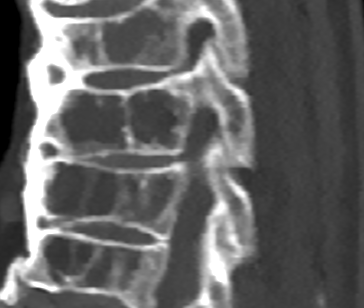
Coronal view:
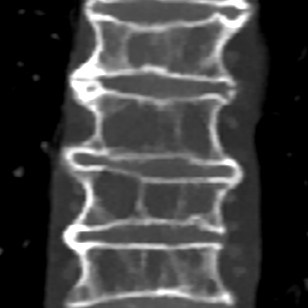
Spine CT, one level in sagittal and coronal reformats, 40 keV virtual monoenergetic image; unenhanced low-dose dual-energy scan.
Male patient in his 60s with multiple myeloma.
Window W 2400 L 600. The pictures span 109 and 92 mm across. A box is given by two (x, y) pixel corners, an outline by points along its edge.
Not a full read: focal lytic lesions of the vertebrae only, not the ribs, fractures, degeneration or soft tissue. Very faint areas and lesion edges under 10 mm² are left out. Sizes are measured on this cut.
The pictures show the thoracic spine.
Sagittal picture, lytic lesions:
22 by 13 mm focal lytic lesion, in 2 parts (size of the first), outline (144, 10) (155, 12) (175, 28) (165, 30) (162, 37) (148, 35) (146, 44) (127, 62) (109, 60) (102, 27) (109, 23) (123, 23) and (76, 37)-(94, 55). Focal lytic lesion, 36 by 18 mm, outline (155, 89) (179, 101) (173, 108) (177, 121) (170, 130) (175, 142) (168, 146) (155, 139) (144, 142) (126, 124) (120, 129) (123, 147) (94, 139) (70, 140) (63, 115) (76, 103) (77, 96) (91, 95) (96, 105) (103, 105) (106, 96) (117, 96) (124, 117) (129, 119) (131, 97) (146, 96). Focal lytic lesion, 27 by 15 mm, in 2 parts (size of the first), outline (60, 164) (81, 166) (93, 174) (104, 172) (118, 179) (130, 178) (136, 182) (137, 190) (131, 193) (125, 186) (107, 214) (54, 212) (50, 207) (53, 203) (50, 187) (56, 180) and outline (164, 176) (172, 180) (172, 190) (166, 197) (162, 210) (150, 219) (136, 217) (136, 214) (150, 206) (154, 183). 15 by 13 mm focal lytic lesion, in 3 parts (size of the first), outline (54, 238) (62, 238) (73, 243) (81, 242) (91, 247) (91, 255) (88, 261) (82, 264) (81, 270) (77, 274) (64, 275) (58, 282) (53, 279) (47, 262) (47, 246), outline (109, 248) (114, 255) (107, 278) (101, 286) (87, 285) (86, 276) (90, 269) (102, 259) (102, 255) and (128, 251)-(140, 270).
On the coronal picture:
Focal lytic lesion, 18 by 9 mm, in 3 parts (size of the first), outline (195, 27) (214, 27) (216, 31) (208, 42) (199, 47) (202, 53) (194, 68) (185, 65) (182, 72) (172, 70) (171, 62) (180, 55) (175, 41) (182, 40) (187, 32), outline (136, 33) (148, 35) (160, 59) (158, 62) (143, 62) (136, 66) (129, 62) (127, 41) and outline (104, 23) (108, 23) (114, 33) (121, 29) (124, 31) (120, 46) (113, 52) (106, 51) (106, 42) (102, 35). Focal lytic lesion, 24 by 14 mm, in 2 parts (size of the first), outline (131, 102) (151, 105) (172, 121) (175, 150) (168, 150) (161, 144) (143, 144) (139, 150) (106, 145) (102, 135) (103, 122) (109, 114) and outline (185, 103) (201, 103) (205, 106) (209, 120) (206, 124) (209, 131) (207, 156) (201, 156) (189, 149) (181, 140) (180, 114) (177, 109). 16 by 12 mm focal lytic lesion, in 3 parts (size of the first), outline (104, 171) (132, 177) (137, 182) (134, 214) (123, 218) (113, 218) (108, 214) (93, 187) (93, 180), outline (153, 183) (179, 186) (176, 207) (169, 218) (151, 215) (145, 205) (145, 190) and outline (202, 185) (212, 189) (212, 205) (209, 210) (185, 212) (188, 187) (199, 188). 15 by 12 mm focal lytic lesion, in 4 parts (size of the first), outline (104, 249) (115, 250) (127, 262) (128, 273) (140, 278) (132, 289) (126, 290) (117, 286) (113, 292) (99, 290) (96, 256), outline (150, 251) (162, 251) (166, 254) (155, 284) (150, 283) (145, 277), outline (189, 249) (198, 251) (202, 256) (198, 266) (191, 266) (178, 258) (179, 251) and (193, 275)-(215, 293).